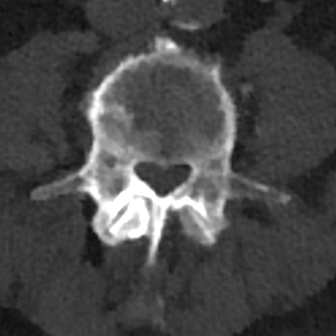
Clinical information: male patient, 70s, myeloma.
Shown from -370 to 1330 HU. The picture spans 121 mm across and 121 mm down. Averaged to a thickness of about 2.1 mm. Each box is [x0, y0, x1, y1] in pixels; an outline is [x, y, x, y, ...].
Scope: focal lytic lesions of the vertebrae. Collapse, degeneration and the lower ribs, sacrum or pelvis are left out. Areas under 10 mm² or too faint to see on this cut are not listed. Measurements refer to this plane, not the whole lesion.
Spine CT, axial close-up, monoenergetic 40 keV image; non-contrast, dual-layer spectral CT.
Lumbar spine.
The slice cuts parts of L3 and L4.
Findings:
No lytic lesion is recorded on this cut.